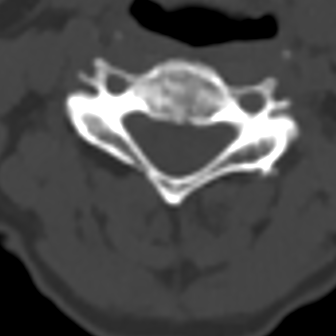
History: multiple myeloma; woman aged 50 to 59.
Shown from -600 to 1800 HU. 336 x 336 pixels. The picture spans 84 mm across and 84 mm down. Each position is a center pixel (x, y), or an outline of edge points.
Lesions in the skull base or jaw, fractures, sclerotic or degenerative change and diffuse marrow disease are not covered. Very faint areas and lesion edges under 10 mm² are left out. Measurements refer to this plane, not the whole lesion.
Transverse CT image centered on the spine, monoenergetic 40 keV image; low-dose technique without contrast.
Region: cervical spine.
This is C4.
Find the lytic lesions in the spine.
No focal lytic lesion is marked on this image.